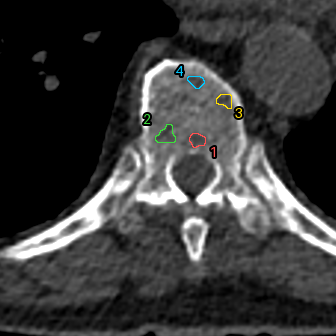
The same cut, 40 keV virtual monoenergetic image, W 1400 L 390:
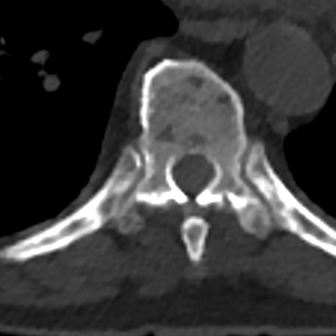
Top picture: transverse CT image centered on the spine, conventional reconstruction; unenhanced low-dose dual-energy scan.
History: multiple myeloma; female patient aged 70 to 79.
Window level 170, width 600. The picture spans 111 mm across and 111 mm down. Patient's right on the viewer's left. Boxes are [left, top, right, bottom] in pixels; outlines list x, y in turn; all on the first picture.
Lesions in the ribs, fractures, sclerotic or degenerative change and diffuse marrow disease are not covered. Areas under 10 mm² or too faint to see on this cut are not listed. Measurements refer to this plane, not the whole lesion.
Region: thoracic spine.
The slice cuts parts of T9 and T10.
Vertebra: [119, 59, 269, 233].
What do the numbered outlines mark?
1. 5 by 4 mm osteolytic lesion, at [190, 134, 204, 146].
2. 7 by 5 mm osteolytic lesion, at [156, 125, 174, 141].
3. 5 by 4 mm osteolytic lesion, at [217, 95, 230, 107].
4. 5 by 3 mm osteolytic lesion, at [188, 77, 203, 87].